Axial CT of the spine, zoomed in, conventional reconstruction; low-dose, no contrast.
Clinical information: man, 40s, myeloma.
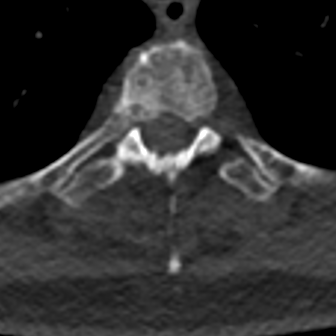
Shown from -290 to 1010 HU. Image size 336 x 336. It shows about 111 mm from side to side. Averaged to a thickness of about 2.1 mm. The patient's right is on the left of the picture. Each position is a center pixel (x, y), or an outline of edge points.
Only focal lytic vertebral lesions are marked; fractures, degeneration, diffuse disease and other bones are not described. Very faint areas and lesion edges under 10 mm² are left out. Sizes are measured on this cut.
The slice lies in the thoracic spine.
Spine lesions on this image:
| Finding | Size | Location |
|---|---|---|
| osteolytic lesion | 8 mm | center (187, 71) |